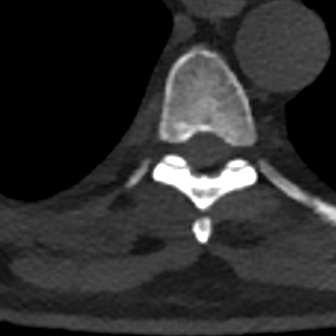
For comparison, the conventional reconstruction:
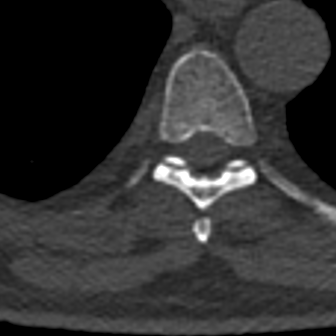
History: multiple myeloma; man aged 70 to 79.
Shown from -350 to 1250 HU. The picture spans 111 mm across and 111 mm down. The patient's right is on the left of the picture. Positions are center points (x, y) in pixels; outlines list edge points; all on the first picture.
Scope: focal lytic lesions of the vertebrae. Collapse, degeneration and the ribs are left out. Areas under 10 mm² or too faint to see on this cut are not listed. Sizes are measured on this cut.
First image: axial CT of the spine, zoomed in, 40 keV virtual monoenergetic image; non-contrast, dual-layer spectral CT.
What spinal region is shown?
Thoracic spine.
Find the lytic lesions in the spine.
No lytic lesion is recorded on this cut.